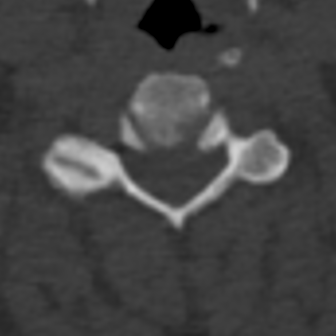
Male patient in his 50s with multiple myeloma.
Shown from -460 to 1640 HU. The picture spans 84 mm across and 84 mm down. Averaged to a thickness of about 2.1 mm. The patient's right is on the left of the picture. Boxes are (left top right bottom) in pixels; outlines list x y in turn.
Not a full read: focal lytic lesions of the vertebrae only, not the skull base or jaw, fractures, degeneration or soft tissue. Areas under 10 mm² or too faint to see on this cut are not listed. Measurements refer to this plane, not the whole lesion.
Axial CT of the spine, zoomed in, standard (polyenergetic) image; non-contrast, dual-layer spectral CT.
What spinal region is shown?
Region: cervical spine.
Levels in the slice: C3 and C4.
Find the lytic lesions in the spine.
No focal lytic lesion is marked on this image.